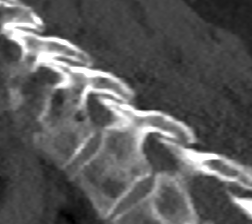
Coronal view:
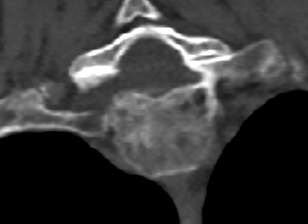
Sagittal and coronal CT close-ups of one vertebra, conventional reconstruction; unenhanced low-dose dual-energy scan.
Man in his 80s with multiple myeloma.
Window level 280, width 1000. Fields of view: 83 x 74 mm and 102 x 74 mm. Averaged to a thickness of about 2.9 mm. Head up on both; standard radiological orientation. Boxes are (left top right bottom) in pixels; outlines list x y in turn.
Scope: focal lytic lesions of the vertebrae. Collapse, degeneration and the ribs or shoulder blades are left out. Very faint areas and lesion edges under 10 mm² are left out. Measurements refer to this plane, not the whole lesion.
The pictures show the cervical and thoracic spine.
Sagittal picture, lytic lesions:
| Finding | Size | Location |
|---|---|---|
| focal osteolytic lesion | 1.0 x 0.4 cm | (48 91 63 118) |
| focal osteolytic lesion | 0.6 x 0.5 cm | (103 180 121 197) |
| focal osteolytic lesion | 0.9 x 0.8 cm | (158 187 181 213) |
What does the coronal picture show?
| Label | Size on this cut | Position |
|---|---|---|
| focal osteolytic lesion | 0.9 x 0.4 cm | (193 90 204 116) |
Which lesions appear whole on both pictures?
Sagittal (48 91 63 118) matches coronal (193 90 204 116).